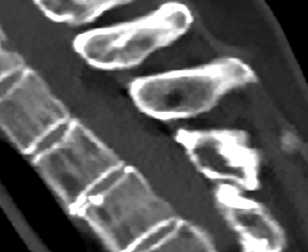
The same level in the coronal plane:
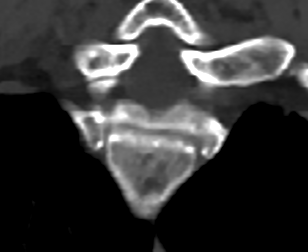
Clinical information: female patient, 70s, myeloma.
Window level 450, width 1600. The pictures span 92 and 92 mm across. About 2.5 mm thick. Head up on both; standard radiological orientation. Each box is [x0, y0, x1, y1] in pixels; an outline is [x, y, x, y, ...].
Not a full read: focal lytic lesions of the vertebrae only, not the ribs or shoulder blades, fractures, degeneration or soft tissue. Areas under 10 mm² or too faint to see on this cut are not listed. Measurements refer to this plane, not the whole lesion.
Spine CT, one level in sagittal and coronal reformats, monoenergetic 40 keV image; non-contrast, dual-layer spectral CT.
Cervical and thoracic spine.
Centered on T2. Also in view: C7, T1, T3 and T4.
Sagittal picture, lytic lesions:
- 15 x 9 mm lytic lesion, outline [64, 148, 69, 149, 80, 162, 76, 165, 65, 155, 61, 155, 63, 170, 82, 183, 76, 195, 67, 192, 51, 169, 51, 155, 60, 154].
- 6 x 4 mm lytic lesion, at [81, 136, 96, 153].
- 5 x 2 mm lytic lesion, at [97, 207, 110, 221].
- 15 x 6 mm lytic lesion, outline [204, 146, 212, 147, 227, 166, 237, 168, 239, 172, 218, 171, 202, 163, 196, 150].
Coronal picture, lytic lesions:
12 x 6 mm lytic lesion, outline [160, 161, 166, 163, 165, 174, 168, 179, 165, 185, 159, 190, 139, 194, 139, 182, 146, 179].
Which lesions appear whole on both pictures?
The lesion at [51, 148, 82, 195] (sagittal) is the one at [137, 161, 168, 195] (coronal).